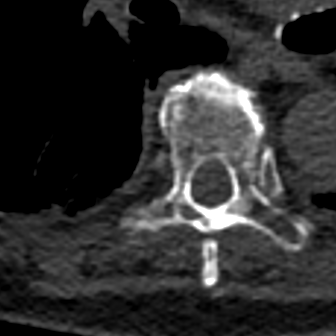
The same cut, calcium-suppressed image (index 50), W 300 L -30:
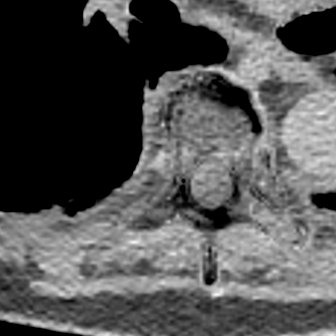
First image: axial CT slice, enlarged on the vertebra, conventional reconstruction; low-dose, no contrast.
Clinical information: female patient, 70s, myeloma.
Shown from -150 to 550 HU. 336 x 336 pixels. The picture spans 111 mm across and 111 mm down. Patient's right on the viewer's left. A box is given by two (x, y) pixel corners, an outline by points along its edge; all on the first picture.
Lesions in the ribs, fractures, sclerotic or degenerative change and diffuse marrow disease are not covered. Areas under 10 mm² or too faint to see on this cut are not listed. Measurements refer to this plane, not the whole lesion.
Region: thoracic spine.
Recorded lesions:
Focal lytic lesion, 6 x 5 mm, at (179, 147)-(193, 162).
Focal lytic lesion, 4 x 3 mm, at (188, 97)-(198, 108).